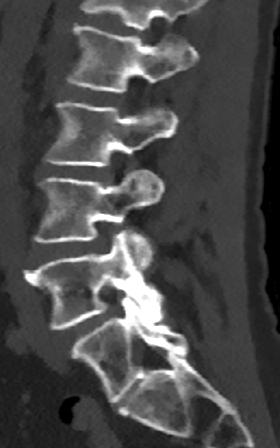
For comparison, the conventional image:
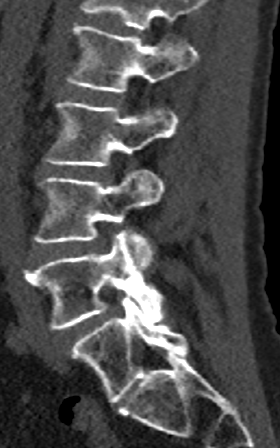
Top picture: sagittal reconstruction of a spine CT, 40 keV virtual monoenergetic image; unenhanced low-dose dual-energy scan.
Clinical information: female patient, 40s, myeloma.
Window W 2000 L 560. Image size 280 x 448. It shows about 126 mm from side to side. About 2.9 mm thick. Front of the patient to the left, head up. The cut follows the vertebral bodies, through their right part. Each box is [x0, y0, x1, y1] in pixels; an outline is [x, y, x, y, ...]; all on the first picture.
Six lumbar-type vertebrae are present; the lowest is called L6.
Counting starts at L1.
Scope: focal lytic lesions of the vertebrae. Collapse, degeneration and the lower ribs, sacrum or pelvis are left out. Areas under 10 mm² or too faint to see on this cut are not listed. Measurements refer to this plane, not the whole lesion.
Levels shown: L1 to L6.
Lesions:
[{"label": "focal lytic lesion", "size": "1.4 x 0.8 cm", "location": "outline [72, 282, 79, 282, 88, 288, 90, 291, 91, 297, 89, 301, 87, 301, 85, 297, 74, 296, 72, 293, 69, 293, 68, 297, 66, 298, 62, 297, 63, 287, 65, 284, 67, 285, 64, 288, 66, 290, 72, 290, 75, 288, 72, 285]"}]